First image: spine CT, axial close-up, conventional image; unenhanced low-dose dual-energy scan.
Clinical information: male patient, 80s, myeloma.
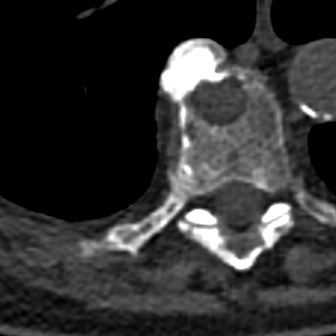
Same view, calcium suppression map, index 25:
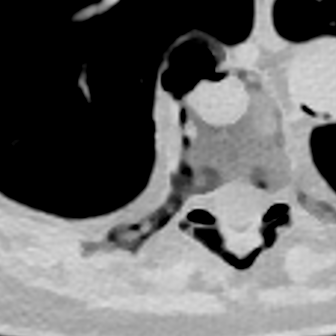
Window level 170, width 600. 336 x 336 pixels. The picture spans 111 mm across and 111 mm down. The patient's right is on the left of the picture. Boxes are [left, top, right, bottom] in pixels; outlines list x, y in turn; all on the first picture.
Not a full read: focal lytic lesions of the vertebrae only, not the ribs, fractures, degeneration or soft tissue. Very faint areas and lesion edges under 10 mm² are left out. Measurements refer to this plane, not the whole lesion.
Thoracic spine.
Levels in the slice: T8 and T9.
Lesions:
21 x 16 mm lytic lesion, at [185, 76, 249, 126]; mean about 20 HU. Lytic lesion, 5 x 4 mm, at [185, 122, 196, 137].
Summary: two lytic lesions. The largest measures 21 x 16 mm.